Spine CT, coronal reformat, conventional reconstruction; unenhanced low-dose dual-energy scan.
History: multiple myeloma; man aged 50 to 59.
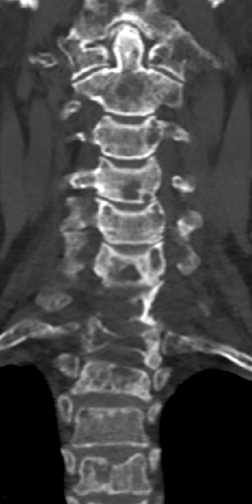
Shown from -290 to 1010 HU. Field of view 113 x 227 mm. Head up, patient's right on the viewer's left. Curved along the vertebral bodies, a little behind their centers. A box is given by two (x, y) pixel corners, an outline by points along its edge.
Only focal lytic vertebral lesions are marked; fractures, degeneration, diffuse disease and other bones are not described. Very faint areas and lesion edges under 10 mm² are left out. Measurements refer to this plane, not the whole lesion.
The image shows C1 to T4.
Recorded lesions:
| Label | Size on this cut | Position |
|---|---|---|
| focal osteolytic lesion | 13 x 8 mm | outline (127, 79) (139, 80) (143, 85) (143, 88) (134, 96) (127, 95) (125, 97) (119, 97) (116, 93) (116, 89) (119, 84) |
| focal osteolytic lesion | 8 x 4 mm | (162, 92)-(178, 101) |
| focal osteolytic lesion | 7 x 4 mm | (149, 129)-(158, 143) |
| focal osteolytic lesion | 10 x 7 mm | (123, 180)-(139, 198) |
| focal osteolytic lesion | 6 x 4 mm | (152, 208)-(161, 221) |
| focal osteolytic lesion | 19 x 13 mm | seen as 7 separate areas, of which the first was measured, outline (113, 289) (136, 290) (130, 295) (128, 302) (132, 305) (139, 304) (141, 310) (138, 313) (130, 315) (126, 320) (128, 322) (135, 322) (136, 324) (134, 326) (130, 327) (124, 325) (124, 322) (121, 319) (112, 318) (112, 305) (114, 299) (112, 293), outline (113, 349) (137, 353) (141, 356) (143, 365) (140, 367) (130, 366) (128, 368) (131, 373) (128, 375) (115, 373) (113, 370) (118, 366) (118, 363) (115, 360) (116, 355), outline (129, 266) (132, 266) (139, 275) (137, 279) (116, 281) (110, 276) (110, 273) (115, 269) (121, 271), (125, 335)-(144, 349), (71, 315)-(87, 338), (94, 330)-(106, 344) and (101, 311)-(108, 322) |
| focal osteolytic lesion | 8 x 4 mm | (151, 250)-(159, 267) |
| focal osteolytic lesion | 6 x 3 mm | (94, 374)-(104, 384) |
| focal osteolytic lesion | 5 x 3 mm | (79, 410)-(90, 416) |
| focal osteolytic lesion | 10 x 8 mm | (94, 464)-(111, 481) |
| focal osteolytic lesion | 8 x 5 mm | (131, 467)-(141, 482) |